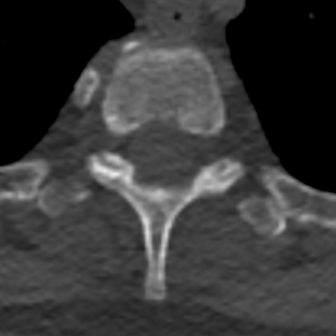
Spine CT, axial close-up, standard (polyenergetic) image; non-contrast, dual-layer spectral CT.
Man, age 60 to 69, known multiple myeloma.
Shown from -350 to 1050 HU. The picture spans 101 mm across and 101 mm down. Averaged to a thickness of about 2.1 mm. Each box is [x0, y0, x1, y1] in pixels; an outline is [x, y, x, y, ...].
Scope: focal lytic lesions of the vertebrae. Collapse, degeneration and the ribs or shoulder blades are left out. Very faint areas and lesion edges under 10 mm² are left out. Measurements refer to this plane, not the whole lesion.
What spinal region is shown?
Thoracic spine.
The vertebra's cross-section is at [87, 49, 239, 298].
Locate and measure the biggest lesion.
No lytic lesion was outlined on this cut.